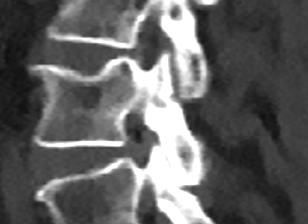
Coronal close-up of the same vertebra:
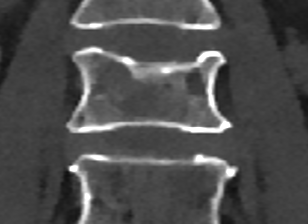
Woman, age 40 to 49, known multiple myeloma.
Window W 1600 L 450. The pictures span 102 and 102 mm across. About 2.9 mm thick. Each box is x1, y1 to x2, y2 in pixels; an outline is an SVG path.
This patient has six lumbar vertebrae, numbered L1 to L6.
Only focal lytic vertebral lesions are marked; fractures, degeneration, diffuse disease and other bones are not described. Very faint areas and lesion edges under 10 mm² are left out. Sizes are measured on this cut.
Two enlarged CT reformats of a vertebra, sagittal then coronal, monoenergetic 40 keV image; low-dose, no contrast.
Region: lumbar spine.
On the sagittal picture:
[{"label": "lytic lesion", "size": "partly visible", "location": "seen as 2 separate areas, x1=115 y1=0 x2=128 y2=13 and x1=134 y1=0 x2=146 y2=9"},
{"label": "lytic lesion", "size": "9 x 7 mm", "location": "x1=74 y1=87 x2=100 y2=107"}]
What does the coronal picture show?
[{"label": "lytic lesion", "size": "8 x 6 mm", "location": "x1=185 y1=73 x2=205 y2=94"},
{"label": "lytic lesion", "size": "partly visible", "location": "x1=122 y1=211 x2=132 y2=223"}]
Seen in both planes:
The lesion at x1=74 y1=87 x2=100 y2=107 (sagittal) is the one at x1=185 y1=73 x2=205 y2=94 (coronal): 9 mm front to back, 7 mm side to side, 7 mm tall.